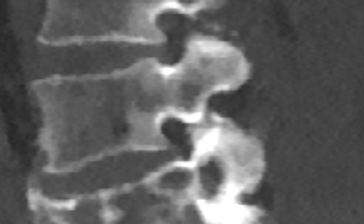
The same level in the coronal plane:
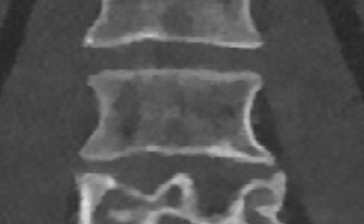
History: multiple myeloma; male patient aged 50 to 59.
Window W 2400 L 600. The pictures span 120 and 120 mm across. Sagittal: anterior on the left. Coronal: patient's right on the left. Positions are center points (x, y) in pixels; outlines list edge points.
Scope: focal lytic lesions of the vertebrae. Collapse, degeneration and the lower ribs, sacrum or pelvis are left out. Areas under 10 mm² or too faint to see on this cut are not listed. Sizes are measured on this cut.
Two enlarged CT reformats of a vertebra, sagittal then coronal, virtual monoenergetic reconstruction at 40 keV; unenhanced low-dose dual-energy scan.
The pictures show the lumbar spine.
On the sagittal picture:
Focal lytic lesion, 20 by 8 mm, outline (109, 78) (122, 84) (124, 98) (122, 109) (128, 128) (118, 138) (111, 132) (111, 121) (103, 112) (104, 92).
Focal lytic lesion, partly visible, outline (90, 200) (98, 203) (95, 214) (101, 223) (75, 223) (72, 218) (73, 213) (79, 205).
Focal lytic lesion, partly visible, seen as 2 separate areas, outline (139, 185) (148, 194) (153, 194) (158, 198) (168, 198) (168, 200) (142, 207) (139, 211) (142, 217) (141, 223) (119, 223) (125, 211) (117, 205) (117, 197) (121, 194) (132, 193) and outline (176, 171) (189, 173) (189, 176) (180, 183) (183, 187) (166, 187) (161, 179) (164, 175).
Focal lytic lesion, 6 by 4 mm, at center (214, 174).
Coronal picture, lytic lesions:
Focal lytic lesion, 19 by 10 mm, outline (128, 82) (134, 86) (137, 94) (143, 97) (137, 106) (139, 128) (131, 134) (130, 140) (124, 138) (122, 132) (117, 129) (123, 118) (114, 108) (120, 90).
Focal lytic lesion, 5 by 4 mm, at center (227, 111).
Focal lytic lesion, partly visible, outline (109, 190) (121, 190) (132, 200) (142, 204) (122, 209) (110, 208) (107, 211) (107, 217) (118, 223) (95, 223) (93, 213) (102, 200) (102, 196).
Focal lytic lesion, 7 by 5 mm, at center (174, 197).
Focal lytic lesion, partly visible, at center (255, 215).
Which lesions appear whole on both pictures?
Sagittal center (115, 108) matches coronal center (128, 111); AP 8 mm, transverse 10 mm, craniocaudal 20 mm.